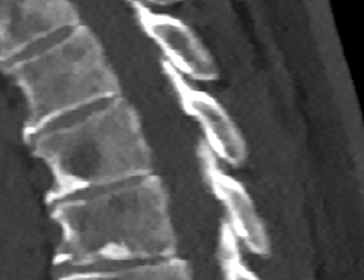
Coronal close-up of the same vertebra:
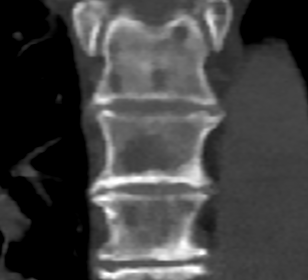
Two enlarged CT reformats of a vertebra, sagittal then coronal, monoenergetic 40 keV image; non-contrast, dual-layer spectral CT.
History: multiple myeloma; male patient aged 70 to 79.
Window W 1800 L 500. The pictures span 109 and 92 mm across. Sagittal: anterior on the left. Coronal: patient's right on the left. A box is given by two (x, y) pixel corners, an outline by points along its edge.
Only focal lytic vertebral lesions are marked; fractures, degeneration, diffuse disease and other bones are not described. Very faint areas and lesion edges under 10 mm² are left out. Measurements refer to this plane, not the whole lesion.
Thoracic spine.
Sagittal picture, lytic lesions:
12 mm lytic lesion, at (69, 140)-(97, 177).
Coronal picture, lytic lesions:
- 6 mm lytic lesion, at (109, 73)-(121, 91).
- 6 mm lytic lesion, at (151, 69)-(167, 89).
- 5 mm lytic lesion, at (174, 27)-(186, 41).
- 17 mm lytic lesion, at (119, 135)-(174, 172).
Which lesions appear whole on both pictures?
Sagittal (69, 140)-(97, 177) matches coronal (119, 135)-(174, 172); AP 8 mm, transverse 17 mm, craniocaudal 11 mm.